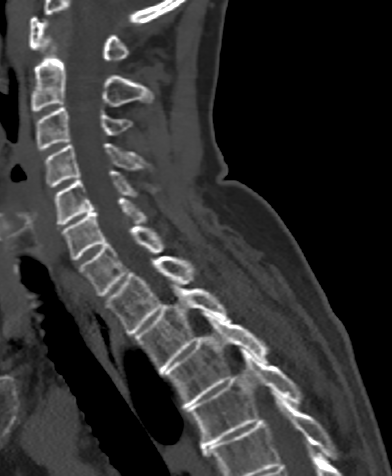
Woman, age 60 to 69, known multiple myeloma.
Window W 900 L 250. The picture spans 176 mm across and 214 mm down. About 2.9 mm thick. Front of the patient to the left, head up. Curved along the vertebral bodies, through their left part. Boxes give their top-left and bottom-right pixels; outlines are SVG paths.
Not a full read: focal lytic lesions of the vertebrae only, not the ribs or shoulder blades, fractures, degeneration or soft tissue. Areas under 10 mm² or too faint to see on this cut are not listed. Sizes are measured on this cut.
Sagittal CT reformat of the spine, monoenergetic 80 keV image; low-dose technique without contrast.
Vertebrae in view: C1 to T6.
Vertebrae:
C1: x1=29 y1=18 x2=128 y2=60
C2: x1=31 y1=56 x2=154 y2=110
C3: x1=35 y1=107 x2=132 y2=149
C4: x1=46 y1=144 x2=149 y2=185
C5: x1=55 y1=171 x2=136 y2=224
C6: x1=62 y1=198 x2=145 y2=259
C7: x1=80 y1=226 x2=162 y2=295
T1: x1=107 y1=256 x2=193 y2=333
T2: x1=135 y1=287 x2=225 y2=373
T3: x1=163 y1=314 x2=266 y2=406
T4: x1=189 y1=349 x2=301 y2=442
T5: x1=200 y1=395 x2=335 y2=475
T6: x1=265 y1=454 x2=342 y2=475
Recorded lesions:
Osteolytic lesion, 0.7 x 0.5 cm, at x1=49 y1=117 x2=62 y2=129. Osteolytic lesion, 0.7 x 0.5 cm, at x1=72 y1=187 x2=86 y2=197. 0.6 x 0.3 cm osteolytic lesion, at x1=113 y1=301 x2=123 y2=308. Osteolytic lesion, 0.6 x 0.3 cm, seen as 2 separate areas, of which the first was measured, x1=170 y1=321 x2=182 y2=330 and x1=155 y1=346 x2=166 y2=356. 0.9 x 0.3 cm osteolytic lesion, at x1=217 y1=412 x2=227 y2=428.
In all, five osteolytic lesions on this image. Largest: 0.9 x 0.3 cm.